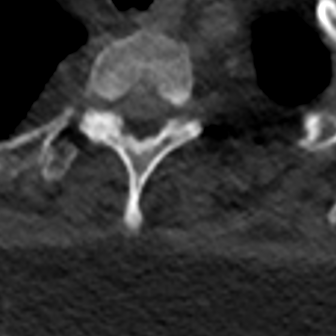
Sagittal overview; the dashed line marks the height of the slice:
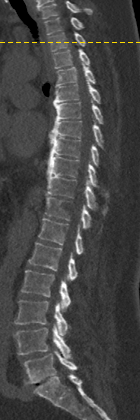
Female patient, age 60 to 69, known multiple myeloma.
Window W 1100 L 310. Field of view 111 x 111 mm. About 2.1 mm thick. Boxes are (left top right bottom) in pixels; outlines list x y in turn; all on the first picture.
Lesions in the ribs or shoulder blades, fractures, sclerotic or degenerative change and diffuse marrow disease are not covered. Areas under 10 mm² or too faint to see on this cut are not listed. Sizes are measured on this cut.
Top picture: axial CT of the spine, zoomed in, conventional reconstruction; unenhanced low-dose dual-energy scan.
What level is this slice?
Levels in the slice: T2 and T3.
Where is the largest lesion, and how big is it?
No focal lytic lesion is marked on this image.